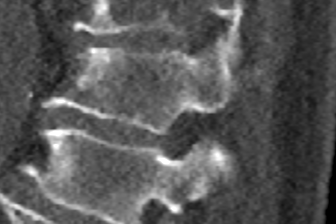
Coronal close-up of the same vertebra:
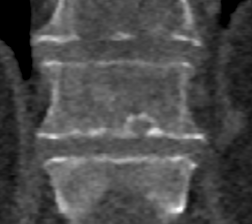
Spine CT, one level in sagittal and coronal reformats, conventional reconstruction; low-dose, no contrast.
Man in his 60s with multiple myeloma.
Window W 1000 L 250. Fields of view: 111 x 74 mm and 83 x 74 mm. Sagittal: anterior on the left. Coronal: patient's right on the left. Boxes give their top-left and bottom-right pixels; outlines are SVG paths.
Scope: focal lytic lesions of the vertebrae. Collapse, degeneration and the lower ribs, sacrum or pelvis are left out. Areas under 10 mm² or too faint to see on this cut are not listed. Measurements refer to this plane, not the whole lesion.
Region: thoracic and lumbar spine.
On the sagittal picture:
Focal lytic lesion, partly shown, at x1=112 y1=0 x2=188 y2=25. 0.6 x 0.3 cm focal lytic lesion, at x1=75 y1=89 x2=90 y2=101. 1.3 x 0.8 cm focal lytic lesion, at x1=127 y1=60 x2=159 y2=89.
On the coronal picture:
Focal lytic lesion, partly shown, outline M79 0H176L182 9L185 32L181 34L178 29L171 30L156 22L143 34L120 30L107 36L84 38L76 32L73 11Z. 0.9 x 0.7 cm focal lytic lesion, at x1=159 y1=69 x2=179 y2=94.
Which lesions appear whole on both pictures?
The lesion at x1=127 y1=60 x2=159 y2=89 (sagittal) is the one at x1=159 y1=69 x2=179 y2=94 (coronal): 11 mm front to back, 7 mm side to side, 10 mm tall.